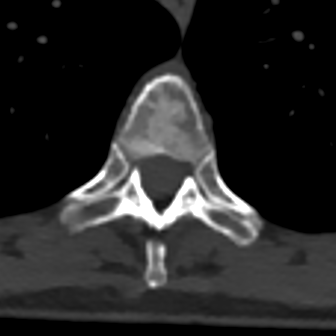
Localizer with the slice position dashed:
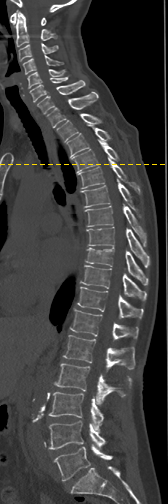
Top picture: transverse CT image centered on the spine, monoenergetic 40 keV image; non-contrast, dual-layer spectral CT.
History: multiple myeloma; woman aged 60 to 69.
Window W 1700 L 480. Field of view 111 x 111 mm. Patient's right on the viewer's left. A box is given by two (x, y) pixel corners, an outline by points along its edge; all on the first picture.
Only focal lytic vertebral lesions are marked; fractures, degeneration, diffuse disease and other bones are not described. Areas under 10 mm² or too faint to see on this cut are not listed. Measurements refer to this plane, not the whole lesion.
The slice cuts parts of T4 and T5.
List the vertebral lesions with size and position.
Focal lytic lesion, 18 by 7 mm, outline (165, 85) (175, 91) (182, 91) (186, 97) (186, 102) (195, 115) (195, 125) (191, 131) (179, 127) (179, 124) (187, 119) (185, 105) (177, 99) (172, 99) (164, 91).
In all, one focal lytic lesion on this image.